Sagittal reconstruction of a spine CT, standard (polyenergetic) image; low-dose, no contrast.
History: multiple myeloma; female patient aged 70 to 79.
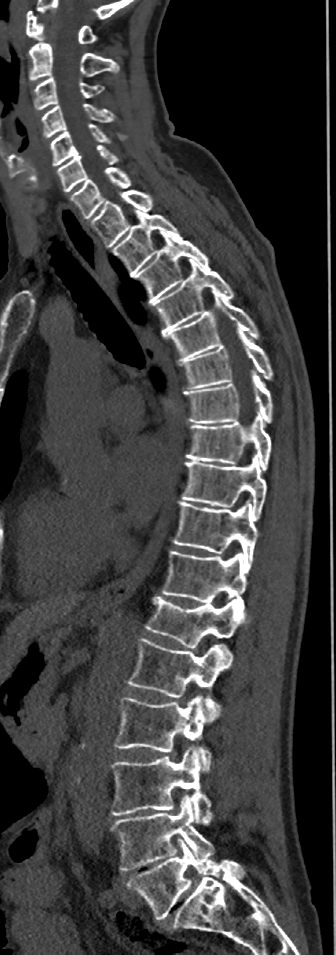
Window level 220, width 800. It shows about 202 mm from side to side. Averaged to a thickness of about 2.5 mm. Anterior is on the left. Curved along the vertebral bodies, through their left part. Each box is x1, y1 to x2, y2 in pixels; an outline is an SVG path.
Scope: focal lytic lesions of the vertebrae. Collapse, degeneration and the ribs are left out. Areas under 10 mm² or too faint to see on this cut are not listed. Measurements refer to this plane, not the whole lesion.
Levels shown: C1 to L5.
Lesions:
- 6 by 3 mm focal lytic lesion, at x1=41 y1=85 x2=49 y2=90.
- 7 by 4 mm focal lytic lesion, at x1=58 y1=139 x2=67 y2=149.
- 5 by 3 mm focal lytic lesion, at x1=86 y1=184 x2=93 y2=191.
- 12 by 4 mm focal lytic lesion, at x1=96 y1=222 x2=110 y2=237.
- 7 by 5 mm focal lytic lesion, at x1=133 y1=253 x2=142 y2=261.
- 7 by 6 mm focal lytic lesion, at x1=136 y1=231 x2=145 y2=240.
- 7 by 3 mm focal lytic lesion, at x1=154 y1=272 x2=161 y2=282.
- 6 by 3 mm focal lytic lesion, at x1=194 y1=325 x2=200 y2=334.
- 7 by 4 mm focal lytic lesion, at x1=197 y1=483 x2=203 y2=492.
- 10 by 4 mm focal lytic lesion, at x1=220 y1=514 x2=226 y2=529.
- 14 by 8 mm focal lytic lesion, at x1=172 y1=556 x2=185 y2=579; mean about 30 HU.
- 17 by 8 mm focal lytic lesion, at x1=145 y1=654 x2=158 y2=680; mean about 0 HU.
- 6 by 4 mm focal lytic lesion, at x1=128 y1=726 x2=134 y2=734.
- 11 by 6 mm focal lytic lesion, at x1=165 y1=878 x2=175 y2=893; mean about 30 HU.